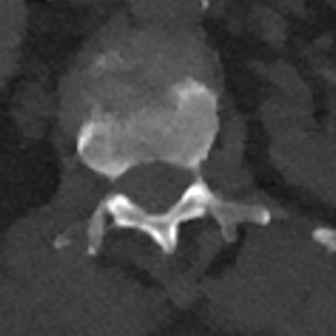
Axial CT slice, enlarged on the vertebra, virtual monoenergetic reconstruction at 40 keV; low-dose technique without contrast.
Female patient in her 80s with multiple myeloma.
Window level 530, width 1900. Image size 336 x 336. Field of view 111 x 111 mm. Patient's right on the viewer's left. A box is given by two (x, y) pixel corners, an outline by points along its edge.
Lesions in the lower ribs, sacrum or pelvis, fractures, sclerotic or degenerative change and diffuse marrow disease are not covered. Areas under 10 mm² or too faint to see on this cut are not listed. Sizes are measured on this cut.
Region: lumbar spine.
Vertebra: (56, 81)-(269, 253).
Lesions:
No focal lytic lesion is marked on this image.